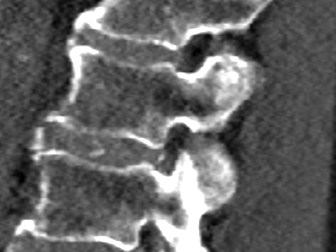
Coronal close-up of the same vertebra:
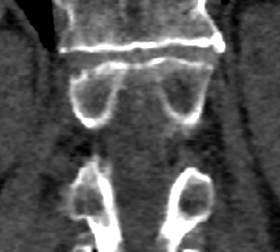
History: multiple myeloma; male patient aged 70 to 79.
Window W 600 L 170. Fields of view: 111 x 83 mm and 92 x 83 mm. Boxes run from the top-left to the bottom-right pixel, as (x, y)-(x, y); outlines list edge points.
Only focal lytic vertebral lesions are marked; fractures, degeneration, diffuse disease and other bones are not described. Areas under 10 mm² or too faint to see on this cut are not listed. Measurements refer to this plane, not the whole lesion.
Spine CT, one level in sagittal and coronal reformats, conventional reconstruction; low-dose technique without contrast.
Region: thoracic and lumbar spine.
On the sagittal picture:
- 1.1 x 0.7 cm focal lytic lesion, at (155, 87)-(186, 111); about -20 HU inside.
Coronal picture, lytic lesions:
- 0.9 x 0.6 cm focal lytic lesion, at (170, 83)-(189, 108).
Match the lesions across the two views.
The lesion at (155, 87)-(186, 111) (sagittal) is the one at (170, 83)-(189, 108) (coronal): 10 mm front to back, 6 mm side to side, 8 mm tall.